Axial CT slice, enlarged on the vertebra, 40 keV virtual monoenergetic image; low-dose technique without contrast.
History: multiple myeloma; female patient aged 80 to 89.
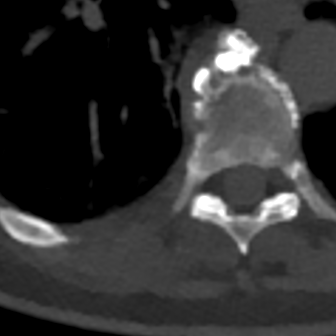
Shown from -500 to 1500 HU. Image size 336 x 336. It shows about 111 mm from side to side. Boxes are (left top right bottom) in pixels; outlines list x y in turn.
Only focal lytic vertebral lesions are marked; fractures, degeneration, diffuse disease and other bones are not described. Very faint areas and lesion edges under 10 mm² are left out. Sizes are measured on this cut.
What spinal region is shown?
The slice lies in the thoracic spine.
The vertebra's cross-section is at (191 35 299 252).
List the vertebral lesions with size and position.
No lytic lesion was outlined on this cut.